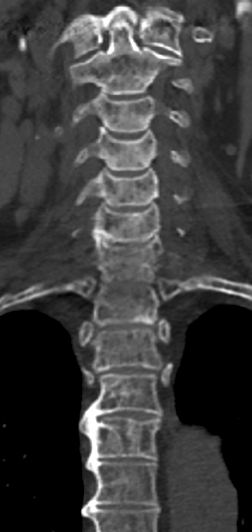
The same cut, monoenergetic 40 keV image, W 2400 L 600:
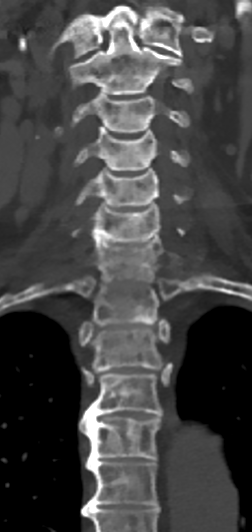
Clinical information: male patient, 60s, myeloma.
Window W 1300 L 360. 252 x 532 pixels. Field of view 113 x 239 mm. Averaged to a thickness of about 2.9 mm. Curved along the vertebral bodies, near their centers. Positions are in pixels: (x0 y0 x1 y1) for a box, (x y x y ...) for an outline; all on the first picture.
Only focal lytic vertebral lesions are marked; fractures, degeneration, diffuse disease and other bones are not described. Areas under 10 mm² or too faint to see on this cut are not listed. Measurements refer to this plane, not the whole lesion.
Top picture: coronal reconstruction of a spine CT, standard (polyenergetic) image; low-dose, no contrast.
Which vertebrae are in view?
The image shows C1 to T6.
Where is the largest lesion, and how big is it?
Focal osteolytic lesion, 17 by 6 mm, outline (122 55 127 55 133 59 130 65 123 66 119 70 112 69 110 74 106 76 99 76 99 73 103 71 103 67 112 59 119 58).
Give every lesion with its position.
- Focal osteolytic lesion, 17 by 6 mm, outline (122 55 127 55 133 59 130 65 123 66 119 70 112 69 110 74 106 76 99 76 99 73 103 71 103 67 112 59 119 58).
- Focal osteolytic lesion, 6 by 4 mm, at (104 219 115 229).
- Focal osteolytic lesion, 6 by 5 mm, at (98 306 109 319).
- Focal osteolytic lesion, 7 by 4 mm, at (133 291 146 303).
- Focal osteolytic lesion, 5 by 4 mm, at (100 429 108 440).
- Focal osteolytic lesion, 9 by 4 mm, at (120 431 130 450).
- Focal osteolytic lesion, 12 by 4 mm, at (140 426 149 450).
- Focal osteolytic lesion, 9 by 3 mm, at (144 478 150 498).